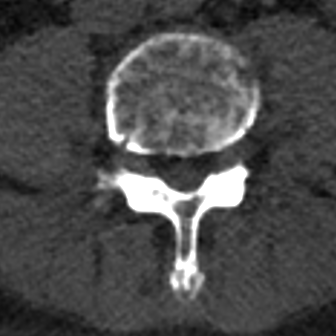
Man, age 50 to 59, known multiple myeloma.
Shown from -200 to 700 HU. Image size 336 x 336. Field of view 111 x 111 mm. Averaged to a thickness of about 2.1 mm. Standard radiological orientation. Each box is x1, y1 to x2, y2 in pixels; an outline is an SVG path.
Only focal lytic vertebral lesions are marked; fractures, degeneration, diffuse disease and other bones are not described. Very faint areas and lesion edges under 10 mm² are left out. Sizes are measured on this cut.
Spine CT, axial close-up, standard (polyenergetic) image; unenhanced low-dose dual-energy scan.
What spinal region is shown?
The slice lies in the lumbar spine.
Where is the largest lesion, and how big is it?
Lytic lesion, 21 x 8 mm, seen as 6 separate areas, of which the first was measured, x1=144 y1=123 x2=206 y2=148, outline M151 71H165L169 74H176L177 78L158 81L153 87H143L125 104H119L116 88L123 82H136L139 77L146 78Z, x1=153 y1=42 x2=178 y2=58, x1=145 y1=114 x2=157 y2=129, x1=132 y1=59 x2=146 y2=70 and x1=236 y1=108 x2=244 y2=122; attenuation near 100 HU.
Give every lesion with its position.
- Lytic lesion, 21 x 8 mm, seen as 6 separate areas, of which the first was measured, x1=144 y1=123 x2=206 y2=148, outline M151 71H165L169 74H176L177 78L158 81L153 87H143L125 104H119L116 88L123 82H136L139 77L146 78Z, x1=153 y1=42 x2=178 y2=58, x1=145 y1=114 x2=157 y2=129, x1=132 y1=59 x2=146 y2=70 and x1=236 y1=108 x2=244 y2=122; attenuation near 100 HU.
- Lytic lesion, 6 x 6 mm, at x1=236 y1=65 x2=253 y2=83.